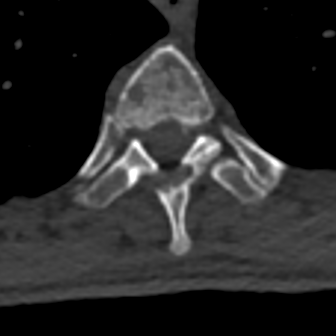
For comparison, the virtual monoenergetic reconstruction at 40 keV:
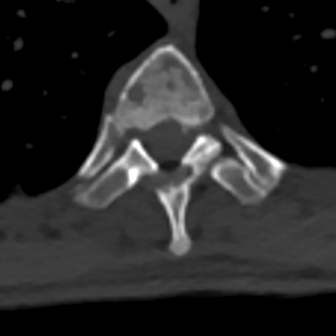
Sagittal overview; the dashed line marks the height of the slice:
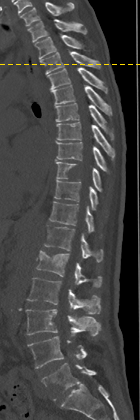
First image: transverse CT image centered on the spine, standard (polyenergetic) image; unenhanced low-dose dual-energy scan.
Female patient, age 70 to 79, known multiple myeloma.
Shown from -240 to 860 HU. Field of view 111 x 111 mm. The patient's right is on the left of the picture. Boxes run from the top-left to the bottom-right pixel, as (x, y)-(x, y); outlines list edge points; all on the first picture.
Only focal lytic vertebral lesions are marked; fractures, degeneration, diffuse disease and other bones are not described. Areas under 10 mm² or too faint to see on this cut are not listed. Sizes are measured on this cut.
The slice cuts parts of T3 and T4.
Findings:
7 mm lytic lesion, at (128, 84)-(145, 102). 6 mm lytic lesion, at (162, 57)-(180, 68).
Total: two lytic lesions.